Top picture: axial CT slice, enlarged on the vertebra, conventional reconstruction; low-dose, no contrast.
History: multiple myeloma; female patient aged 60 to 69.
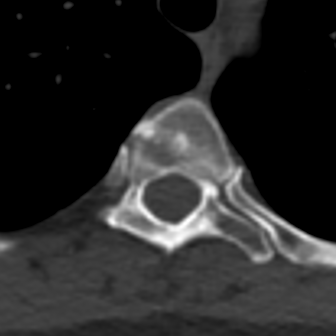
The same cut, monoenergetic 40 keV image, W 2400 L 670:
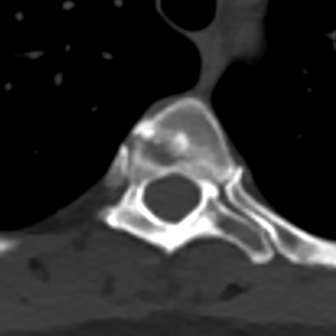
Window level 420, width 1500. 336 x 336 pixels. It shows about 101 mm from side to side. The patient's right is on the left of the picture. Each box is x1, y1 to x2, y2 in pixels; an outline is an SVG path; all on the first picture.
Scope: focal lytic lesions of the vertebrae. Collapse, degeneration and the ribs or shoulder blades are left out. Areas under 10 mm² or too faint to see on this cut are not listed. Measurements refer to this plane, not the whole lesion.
The slice lies in the thoracic spine.
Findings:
No lytic lesion was outlined on this cut.